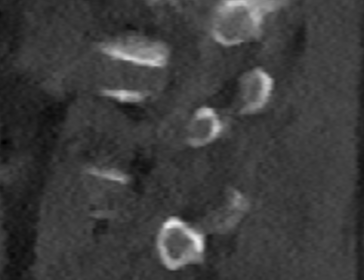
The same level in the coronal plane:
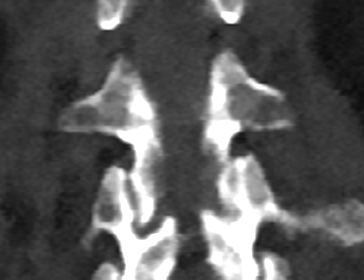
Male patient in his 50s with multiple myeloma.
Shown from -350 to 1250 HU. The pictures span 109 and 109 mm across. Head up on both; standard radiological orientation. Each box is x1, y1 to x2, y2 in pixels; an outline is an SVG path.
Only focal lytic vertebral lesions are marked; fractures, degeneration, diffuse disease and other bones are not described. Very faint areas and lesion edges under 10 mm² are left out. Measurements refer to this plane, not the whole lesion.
Sagittal and coronal CT close-ups of one vertebra, 40 keV virtual monoenergetic image; non-contrast, dual-layer spectral CT.
Region: lumbar spine.
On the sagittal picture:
- Osteolytic lesion, 7 x 4 mm, at x1=190 y1=120 x2=209 y2=135.
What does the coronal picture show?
Osteolytic lesion, 6 x 5 mm, at x1=77 y1=108 x2=95 y2=123.
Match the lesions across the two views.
Sagittal x1=190 y1=120 x2=209 y2=135 matches coronal x1=77 y1=108 x2=95 y2=123; AP 6 mm, transverse 6 mm, craniocaudal 5 mm.